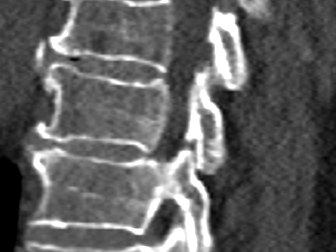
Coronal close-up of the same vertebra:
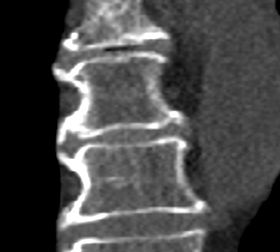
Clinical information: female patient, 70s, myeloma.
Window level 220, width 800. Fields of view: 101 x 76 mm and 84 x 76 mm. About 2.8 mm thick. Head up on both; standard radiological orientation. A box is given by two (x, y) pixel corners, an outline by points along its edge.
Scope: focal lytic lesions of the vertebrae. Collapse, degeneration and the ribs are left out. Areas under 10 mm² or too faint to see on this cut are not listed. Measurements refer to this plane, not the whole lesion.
Sagittal and coronal CT close-ups of one vertebra, conventional image; non-contrast, dual-layer spectral CT.
Region: thoracic spine.
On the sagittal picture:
- Osteolytic lesion, 5 x 4 mm, at (92, 33)-(106, 50).
- Osteolytic lesion, 9 x 6 mm, outline (69, 108) (74, 108) (82, 116) (75, 131) (62, 135) (61, 114); about 60 HU inside.
- Osteolytic lesion, 8 x 5 mm, at (64, 82)-(84, 100).
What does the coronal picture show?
Osteolytic lesion, 16 x 8 mm, outline (130, 59) (139, 65) (137, 82) (129, 86) (123, 80) (113, 93) (110, 87) (107, 89) (91, 85) (90, 78) (98, 69) (104, 74) (107, 72) (113, 75) (119, 65); about 60 HU inside.
Osteolytic lesion, 18 x 8 mm, outline (144, 96) (148, 100) (148, 106) (154, 108) (153, 116) (144, 120) (135, 120) (129, 116) (119, 122) (97, 123) (98, 99) (109, 98) (117, 103) (131, 103); about 60 HU inside.
Osteolytic lesion, 6 x 2 mm, at (147, 149)-(157, 169).
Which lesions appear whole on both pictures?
The lesion at (61, 108)-(82, 135) (sagittal) is the one at (97, 96)-(154, 124) (coronal): 6 mm front to back, 17 mm side to side, 8 mm tall.
The lesion at (64, 82)-(84, 100) (sagittal) is the one at (90, 59)-(139, 93) (coronal): 6 mm front to back, 15 mm side to side, 10 mm tall.